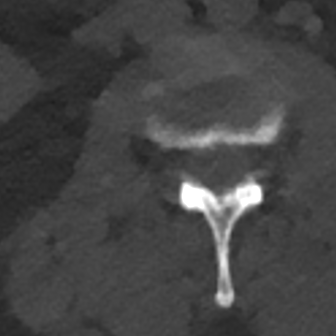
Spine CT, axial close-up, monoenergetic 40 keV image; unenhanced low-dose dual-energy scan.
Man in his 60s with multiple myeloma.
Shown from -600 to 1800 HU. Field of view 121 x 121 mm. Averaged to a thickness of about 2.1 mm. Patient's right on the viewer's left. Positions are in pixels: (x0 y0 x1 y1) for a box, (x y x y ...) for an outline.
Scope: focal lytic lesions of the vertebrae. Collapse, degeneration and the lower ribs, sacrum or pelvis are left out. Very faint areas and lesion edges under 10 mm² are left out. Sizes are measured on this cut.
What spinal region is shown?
The slice lies in the lumbar spine.
Level: L2.
The vertebra's cross-section is at (179 126 276 306).
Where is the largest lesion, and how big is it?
No lytic lesion is recorded on this cut.